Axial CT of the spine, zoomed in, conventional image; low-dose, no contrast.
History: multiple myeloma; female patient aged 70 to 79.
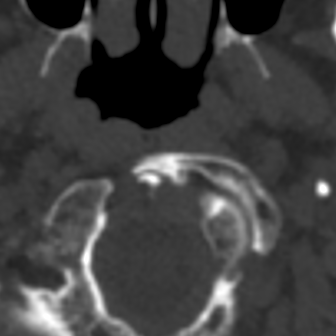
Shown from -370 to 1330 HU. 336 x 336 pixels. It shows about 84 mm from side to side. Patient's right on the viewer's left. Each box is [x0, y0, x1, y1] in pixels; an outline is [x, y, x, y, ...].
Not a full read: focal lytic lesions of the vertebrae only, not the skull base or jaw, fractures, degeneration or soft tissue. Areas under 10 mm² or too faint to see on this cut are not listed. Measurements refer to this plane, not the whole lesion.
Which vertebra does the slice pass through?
Level: C1.
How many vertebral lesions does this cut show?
No focal lytic lesion is marked on this image.